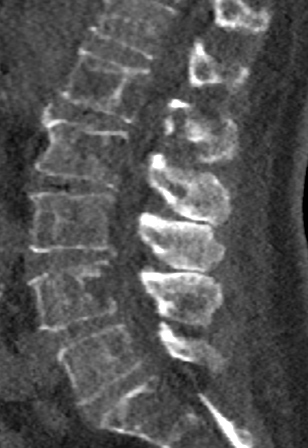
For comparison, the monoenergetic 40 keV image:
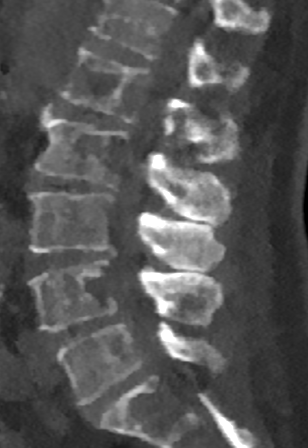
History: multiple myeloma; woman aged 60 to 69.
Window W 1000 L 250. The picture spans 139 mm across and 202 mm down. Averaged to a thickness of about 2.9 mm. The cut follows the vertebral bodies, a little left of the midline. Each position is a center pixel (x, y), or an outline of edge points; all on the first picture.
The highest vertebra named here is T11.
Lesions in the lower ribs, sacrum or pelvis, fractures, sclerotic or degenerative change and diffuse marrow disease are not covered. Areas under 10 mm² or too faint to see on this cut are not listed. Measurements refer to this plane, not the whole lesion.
Top picture: sagittal reconstruction of a spine CT, standard (polyenergetic) image; unenhanced low-dose dual-energy scan.
The image shows T11 to L5.
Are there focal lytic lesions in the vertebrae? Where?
Focal lytic lesion, 20 x 16 mm, in 2 parts (size of the first), center (96, 77) and center (129, 98). Focal lytic lesion, 25 x 16 mm, at center (96, 152). Focal lytic lesion, 4 x 2 mm, at center (79, 168). 15 x 6 mm focal lytic lesion, in 3 parts (size of the first), center (46, 228), center (71, 210) and center (86, 232). 24 x 16 mm focal lytic lesion, in 3 parts (size of the first), center (85, 292), center (50, 319) and center (43, 289). Focal lytic lesion, 10 x 5 mm, at center (116, 344).
Summary: six focal lytic lesions.